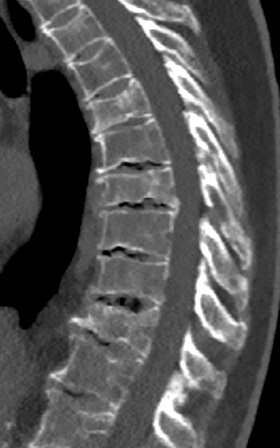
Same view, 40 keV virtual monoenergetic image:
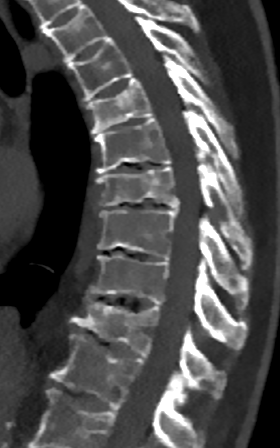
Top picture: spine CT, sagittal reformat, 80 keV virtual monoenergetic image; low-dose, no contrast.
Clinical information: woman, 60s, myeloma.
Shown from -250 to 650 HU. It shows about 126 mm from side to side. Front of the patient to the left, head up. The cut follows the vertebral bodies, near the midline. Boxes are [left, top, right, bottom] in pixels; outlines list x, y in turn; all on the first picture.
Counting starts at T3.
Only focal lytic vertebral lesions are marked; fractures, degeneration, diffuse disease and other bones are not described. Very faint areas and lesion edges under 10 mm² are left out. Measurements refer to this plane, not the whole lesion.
The image shows T3 to L1.
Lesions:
- Lytic lesion, partly visible, at [37, 0, 53, 18].
- Lytic lesion, 11 by 5 mm, at [54, 32, 73, 51].
- Lytic lesion, 12 by 7 mm, at [78, 66, 98, 89].
- Lytic lesion, 6 by 3 mm, at [110, 178, 117, 190].